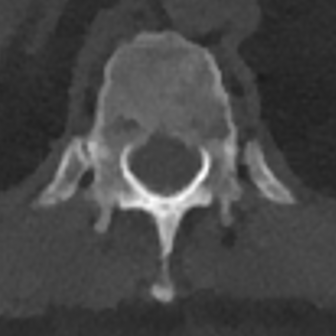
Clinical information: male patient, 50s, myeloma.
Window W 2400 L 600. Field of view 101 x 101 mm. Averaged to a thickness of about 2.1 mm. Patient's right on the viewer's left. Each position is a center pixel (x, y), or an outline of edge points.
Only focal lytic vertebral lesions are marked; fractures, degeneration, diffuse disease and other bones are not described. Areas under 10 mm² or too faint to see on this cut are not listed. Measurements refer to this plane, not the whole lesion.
Transverse CT image centered on the spine, monoenergetic 40 keV image; low-dose technique without contrast.
The slice lies in the thoracic spine.
This is T12.
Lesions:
Lytic lesion, 8 x 5 mm, at center (125, 123).
Total: one lytic lesion.